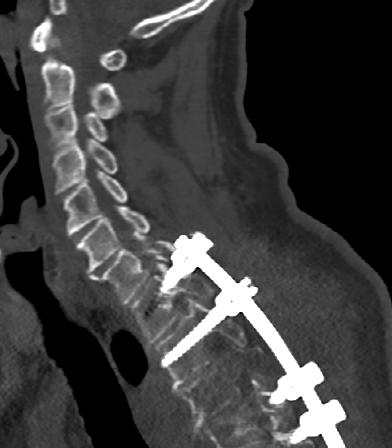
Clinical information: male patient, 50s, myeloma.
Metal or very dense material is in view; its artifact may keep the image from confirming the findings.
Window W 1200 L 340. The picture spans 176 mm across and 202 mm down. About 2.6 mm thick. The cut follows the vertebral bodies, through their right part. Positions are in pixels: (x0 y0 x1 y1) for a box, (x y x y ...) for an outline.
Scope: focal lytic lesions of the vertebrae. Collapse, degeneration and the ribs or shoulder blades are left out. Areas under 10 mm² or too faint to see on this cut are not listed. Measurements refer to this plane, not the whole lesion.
Sagittal reconstruction of a spine CT, standard (polyenergetic) image; low-dose, no contrast.
The image shows C1 to T4.
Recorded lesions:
| Finding | Size | Location |
|---|---|---|
| focal osteolytic lesion | 8 x 5 mm | (74 196 85 210) |